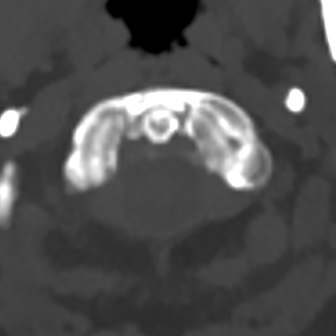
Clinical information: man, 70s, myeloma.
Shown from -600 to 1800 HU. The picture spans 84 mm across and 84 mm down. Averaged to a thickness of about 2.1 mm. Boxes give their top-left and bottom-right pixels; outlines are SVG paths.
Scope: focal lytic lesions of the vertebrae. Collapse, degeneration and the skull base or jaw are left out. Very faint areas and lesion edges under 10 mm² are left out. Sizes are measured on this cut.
Axial CT of the spine, zoomed in, 40 keV virtual monoenergetic image; unenhanced low-dose dual-energy scan.
Levels in the slice: C1 and C2.
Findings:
No lytic lesion is recorded on this cut.